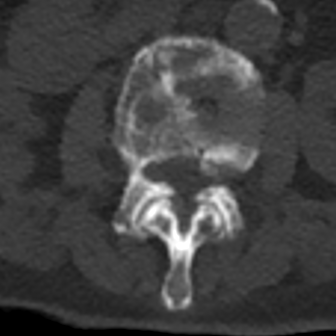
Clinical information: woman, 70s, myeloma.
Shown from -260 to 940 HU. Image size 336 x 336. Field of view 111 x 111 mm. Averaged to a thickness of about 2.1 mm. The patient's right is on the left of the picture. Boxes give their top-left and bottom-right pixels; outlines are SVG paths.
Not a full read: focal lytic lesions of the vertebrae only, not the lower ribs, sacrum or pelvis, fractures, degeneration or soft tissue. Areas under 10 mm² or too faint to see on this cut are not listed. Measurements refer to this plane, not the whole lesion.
Spine CT, axial close-up, monoenergetic 80 keV image; non-contrast, dual-layer spectral CT.
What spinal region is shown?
Lumbar spine.
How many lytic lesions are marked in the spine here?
One focal osteolytic lesion.
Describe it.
14 by 7 mm focal osteolytic lesion, at x1=171 y1=46 x2=211 y2=68.